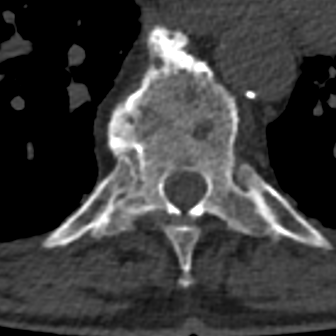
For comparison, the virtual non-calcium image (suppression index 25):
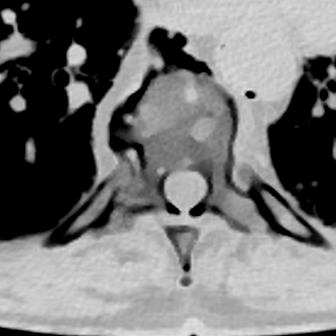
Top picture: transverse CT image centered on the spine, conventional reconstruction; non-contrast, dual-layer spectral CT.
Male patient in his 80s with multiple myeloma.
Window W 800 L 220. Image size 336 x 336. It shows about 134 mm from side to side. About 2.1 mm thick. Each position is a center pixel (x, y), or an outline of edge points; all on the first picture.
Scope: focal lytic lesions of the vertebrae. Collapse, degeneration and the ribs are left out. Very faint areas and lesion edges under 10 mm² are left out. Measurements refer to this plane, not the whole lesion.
The slice lies in the thoracic spine.
Lesions:
Lytic lesion, 7 mm, at center (192, 95). 10 mm lytic lesion, at center (202, 129).
Summary: two lytic lesions. Largest: 10 mm.